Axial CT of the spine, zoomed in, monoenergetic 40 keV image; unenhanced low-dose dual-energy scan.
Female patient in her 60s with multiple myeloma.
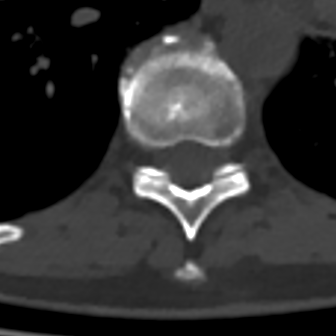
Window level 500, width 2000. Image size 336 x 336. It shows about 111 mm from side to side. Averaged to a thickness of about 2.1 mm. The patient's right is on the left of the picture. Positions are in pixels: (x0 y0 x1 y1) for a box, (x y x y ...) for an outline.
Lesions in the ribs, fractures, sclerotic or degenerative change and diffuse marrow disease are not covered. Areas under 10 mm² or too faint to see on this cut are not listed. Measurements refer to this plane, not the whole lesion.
Thoracic spine.
Vertebra: (121 51 247 238).
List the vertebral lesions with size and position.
No lytic lesion was outlined on this cut.